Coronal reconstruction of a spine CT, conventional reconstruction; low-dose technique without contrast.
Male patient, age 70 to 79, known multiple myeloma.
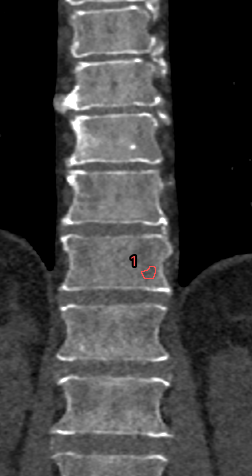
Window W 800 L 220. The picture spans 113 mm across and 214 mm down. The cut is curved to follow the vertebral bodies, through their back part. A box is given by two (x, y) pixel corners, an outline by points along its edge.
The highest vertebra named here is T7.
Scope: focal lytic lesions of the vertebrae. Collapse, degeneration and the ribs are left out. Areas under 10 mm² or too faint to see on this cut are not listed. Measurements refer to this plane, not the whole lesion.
The image shows T7 to L3.
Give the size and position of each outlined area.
1. 6 x 5 mm focal osteolytic lesion, at (142, 267)-(154, 277).